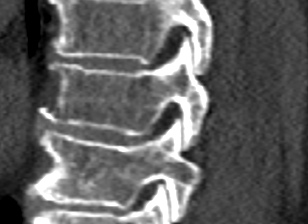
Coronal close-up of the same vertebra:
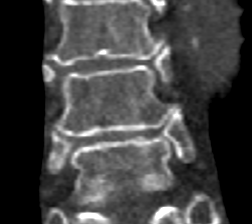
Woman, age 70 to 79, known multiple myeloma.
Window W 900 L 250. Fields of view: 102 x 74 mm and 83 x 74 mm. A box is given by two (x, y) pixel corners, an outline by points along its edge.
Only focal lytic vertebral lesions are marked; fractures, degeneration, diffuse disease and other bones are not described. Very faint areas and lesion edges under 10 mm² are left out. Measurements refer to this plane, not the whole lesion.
Two enlarged CT reformats of a vertebra, sagittal then coronal, standard (polyenergetic) image; non-contrast, dual-layer spectral CT.
The pictures show the thoracic spine.
The pictures are centered on T8. Neighbors in view: T7, T9 and T10.
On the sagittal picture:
Osteolytic lesion, 12 x 5 mm, at (74, 4)-(90, 41).
Osteolytic lesion, 9 x 5 mm, at (127, 77)-(149, 97).
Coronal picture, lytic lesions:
- Osteolytic lesion, 7 x 5 mm, at (75, 82)-(89, 99).
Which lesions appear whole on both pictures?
Sagittal (127, 77)-(149, 97) matches coronal (75, 82)-(89, 99); AP 7 mm, transverse 5 mm, craniocaudal 7 mm.